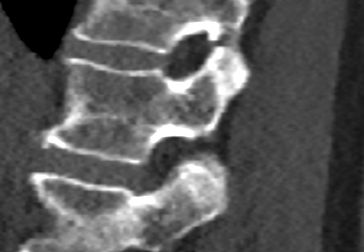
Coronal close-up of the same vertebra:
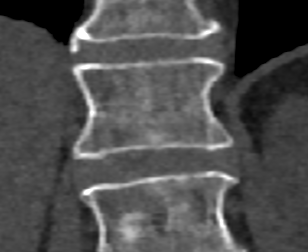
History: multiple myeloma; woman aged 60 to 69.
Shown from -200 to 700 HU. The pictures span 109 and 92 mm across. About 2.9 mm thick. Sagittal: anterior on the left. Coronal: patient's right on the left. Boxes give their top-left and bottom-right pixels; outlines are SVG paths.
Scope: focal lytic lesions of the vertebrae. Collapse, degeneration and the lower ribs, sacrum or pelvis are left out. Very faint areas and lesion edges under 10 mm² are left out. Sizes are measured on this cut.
Spine CT, one level in sagittal and coronal reformats, standard (polyenergetic) image; low-dose technique without contrast.
Thoracic and lumbar spine.
Centered on L1. Neighbors in view: T12 and L2.
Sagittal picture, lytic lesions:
13 mm focal osteolytic lesion, at x1=88 y1=71 x2=112 y2=111. Focal osteolytic lesion, 9 mm, at x1=124 y1=92 x2=153 y2=109.
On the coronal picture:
Focal osteolytic lesion, 13 mm, outline M92 69L102 70L115 85V92L106 103L107 110L103 109L104 104L92 92L83 76Z.
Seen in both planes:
The lesion at x1=88 y1=71 x2=112 y2=111 (sagittal) is the one at x1=83 y1=69 x2=115 y2=110 (coronal): 7 mm front to back, 10 mm side to side, 12 mm tall.